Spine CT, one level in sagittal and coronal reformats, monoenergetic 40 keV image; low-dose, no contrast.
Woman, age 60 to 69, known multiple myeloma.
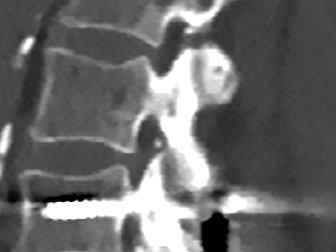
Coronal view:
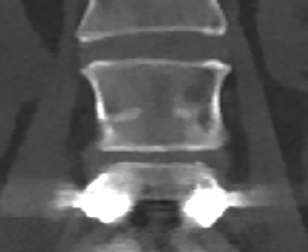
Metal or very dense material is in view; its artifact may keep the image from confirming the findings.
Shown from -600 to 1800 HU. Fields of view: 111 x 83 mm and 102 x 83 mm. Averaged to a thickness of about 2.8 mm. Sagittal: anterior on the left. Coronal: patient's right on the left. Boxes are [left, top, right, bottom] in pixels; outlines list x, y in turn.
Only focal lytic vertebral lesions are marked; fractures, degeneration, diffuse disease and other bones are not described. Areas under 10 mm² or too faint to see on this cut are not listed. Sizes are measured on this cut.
Region: lumbar spine.
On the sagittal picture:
| Label | Size on this cut | Position |
|---|---|---|
| focal osteolytic lesion | 6 mm | [67, 66, 80, 83] |
| focal osteolytic lesion | 6 mm | [112, 89, 124, 103] |
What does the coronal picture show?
| Label | Size on this cut | Position |
|---|---|---|
| focal osteolytic lesion | 9 mm | [183, 80, 205, 99] |
| focal osteolytic lesion | 5 mm | [199, 110, 210, 123] |
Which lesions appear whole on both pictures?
The lesion at [112, 89, 124, 103] (sagittal) is the one at [183, 80, 205, 99] (coronal): 4 mm front to back, 7 mm side to side, 6 mm tall.